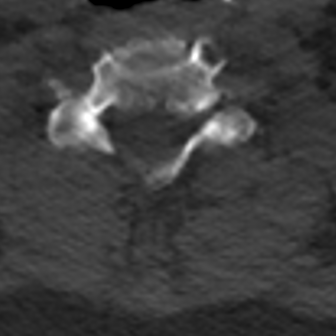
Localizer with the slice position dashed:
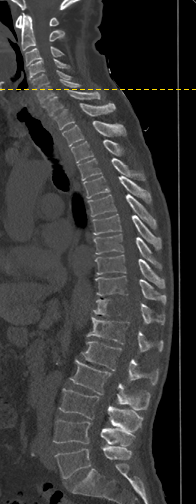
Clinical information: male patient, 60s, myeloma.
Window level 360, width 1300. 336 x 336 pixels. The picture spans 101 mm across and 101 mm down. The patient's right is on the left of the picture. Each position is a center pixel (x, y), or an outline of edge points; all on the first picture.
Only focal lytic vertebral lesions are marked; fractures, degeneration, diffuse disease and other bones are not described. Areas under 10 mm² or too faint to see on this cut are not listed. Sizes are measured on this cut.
Top picture: axial CT slice, enlarged on the vertebra, standard (polyenergetic) image; low-dose technique without contrast.
Levels in the slice: C5, C6 and C7.
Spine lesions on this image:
Osteolytic lesion, 12 x 8 mm, outline (166, 84) (171, 90) (165, 100) (163, 111) (157, 111) (156, 101) (152, 96) (142, 95) (131, 88) (140, 86) (155, 91).
Summary: one osteolytic lesion.